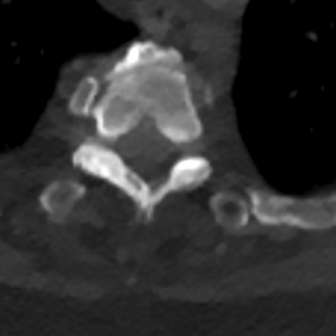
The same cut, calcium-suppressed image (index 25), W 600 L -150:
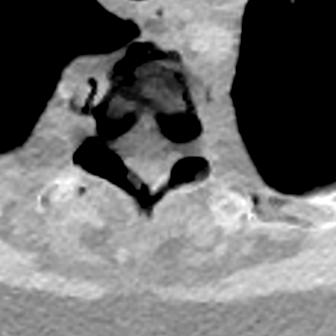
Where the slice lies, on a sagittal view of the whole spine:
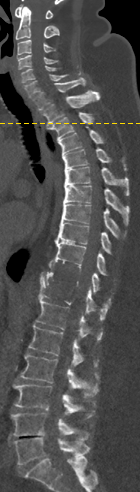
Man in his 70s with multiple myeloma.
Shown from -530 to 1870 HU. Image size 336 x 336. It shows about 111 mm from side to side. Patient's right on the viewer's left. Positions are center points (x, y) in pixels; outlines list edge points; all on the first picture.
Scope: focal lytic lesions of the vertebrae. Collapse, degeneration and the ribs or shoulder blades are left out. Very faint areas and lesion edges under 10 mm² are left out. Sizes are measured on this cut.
Top picture: transverse CT image centered on the spine, monoenergetic 40 keV image; non-contrast, dual-layer spectral CT.
Levels in the slice: T1, T2 and T3.
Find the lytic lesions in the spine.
No lytic lesion is recorded on this cut.